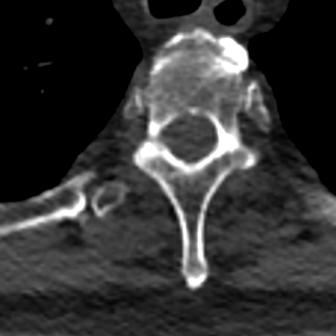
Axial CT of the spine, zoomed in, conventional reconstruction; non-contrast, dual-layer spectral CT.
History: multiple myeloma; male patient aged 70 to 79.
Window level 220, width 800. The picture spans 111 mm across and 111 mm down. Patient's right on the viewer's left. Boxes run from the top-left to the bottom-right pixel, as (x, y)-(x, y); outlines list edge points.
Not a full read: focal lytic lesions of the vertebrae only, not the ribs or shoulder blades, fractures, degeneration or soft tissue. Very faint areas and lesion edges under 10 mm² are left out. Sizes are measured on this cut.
Region: thoracic spine.
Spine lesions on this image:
Osteolytic lesion, 8 x 5 mm, at (189, 87)-(212, 106). Osteolytic lesion, 6 x 4 mm, at (220, 101)-(232, 118).
Total: two osteolytic lesions. Largest: 8 x 5 mm.